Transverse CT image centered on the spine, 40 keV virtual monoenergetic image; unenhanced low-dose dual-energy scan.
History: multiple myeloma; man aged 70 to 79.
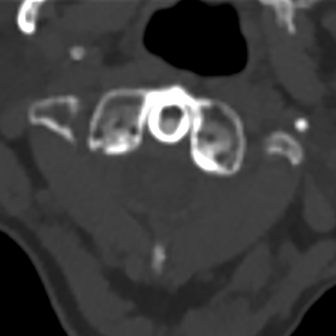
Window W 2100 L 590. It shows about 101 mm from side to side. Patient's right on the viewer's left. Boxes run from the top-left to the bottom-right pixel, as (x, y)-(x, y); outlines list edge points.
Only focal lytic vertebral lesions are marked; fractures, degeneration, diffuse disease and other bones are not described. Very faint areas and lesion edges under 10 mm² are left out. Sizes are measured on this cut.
The slice cuts parts of C1 and C2.
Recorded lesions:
| Finding | Size | Location |
|---|---|---|
| focal lytic lesion | 10 x 6 mm | (38, 105)-(69, 124) |
| focal lytic lesion | 10 x 2 mm | (106, 99)-(138, 107) |
| focal lytic lesion | 7 x 3 mm | (208, 109)-(229, 124) |
| focal lytic lesion | 6 x 3 mm | (162, 106)-(180, 117) |